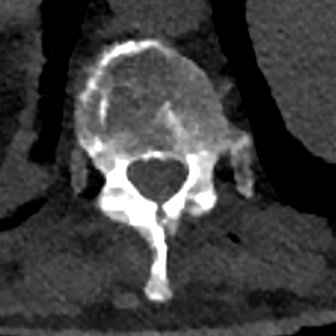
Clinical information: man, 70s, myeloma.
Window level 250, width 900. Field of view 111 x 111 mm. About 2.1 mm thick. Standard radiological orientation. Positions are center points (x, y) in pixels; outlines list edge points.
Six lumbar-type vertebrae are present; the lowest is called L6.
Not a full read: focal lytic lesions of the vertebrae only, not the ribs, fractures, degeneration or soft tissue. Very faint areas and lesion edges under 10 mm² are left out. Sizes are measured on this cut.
Spine CT, axial close-up, monoenergetic 40 keV image; non-contrast, dual-layer spectral CT.
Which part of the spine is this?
Region: thoracic spine.
Levels in the slice: T10 and T11.
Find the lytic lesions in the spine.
16 by 7 mm lytic lesion, in 3 parts (size of the first), outline (143, 51) (149, 51) (156, 58) (154, 68) (129, 79) (115, 78) (110, 73) (111, 66), outline (116, 86) (124, 86) (132, 90) (133, 96) (138, 99) (138, 107) (121, 106) (120, 114) (108, 120) (107, 111) (114, 104) (123, 103) (120, 96) (113, 96) (113, 88) and center (156, 99).